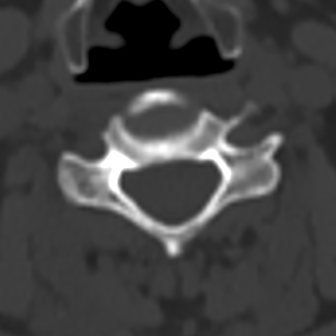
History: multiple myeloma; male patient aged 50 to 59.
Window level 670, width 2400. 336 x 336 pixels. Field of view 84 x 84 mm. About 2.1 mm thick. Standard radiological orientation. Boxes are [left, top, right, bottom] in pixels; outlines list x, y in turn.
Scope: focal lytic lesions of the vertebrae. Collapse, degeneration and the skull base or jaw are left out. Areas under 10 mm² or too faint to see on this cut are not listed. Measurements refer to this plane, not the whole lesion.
Axial CT slice, enlarged on the vertebra, 40 keV virtual monoenergetic image; non-contrast, dual-layer spectral CT.
The slice lies in the cervical spine.
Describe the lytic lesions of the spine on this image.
No lytic lesion is recorded on this cut.